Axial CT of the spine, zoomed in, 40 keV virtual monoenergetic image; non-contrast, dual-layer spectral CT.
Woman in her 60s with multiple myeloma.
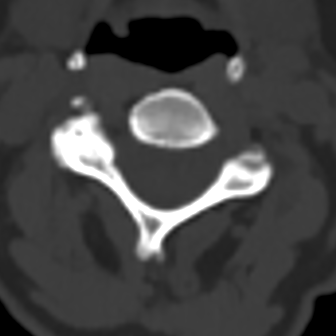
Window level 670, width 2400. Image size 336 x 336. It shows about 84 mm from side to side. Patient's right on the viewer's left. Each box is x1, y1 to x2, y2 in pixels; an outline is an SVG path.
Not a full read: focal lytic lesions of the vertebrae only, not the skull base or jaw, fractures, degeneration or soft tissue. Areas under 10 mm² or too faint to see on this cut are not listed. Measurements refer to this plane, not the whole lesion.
The slice lies in the cervical spine.
Spine lesions on this image:
No focal lytic lesion is marked on this image.